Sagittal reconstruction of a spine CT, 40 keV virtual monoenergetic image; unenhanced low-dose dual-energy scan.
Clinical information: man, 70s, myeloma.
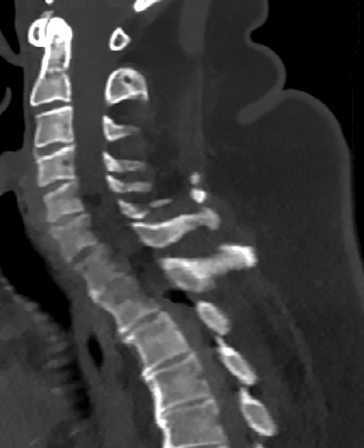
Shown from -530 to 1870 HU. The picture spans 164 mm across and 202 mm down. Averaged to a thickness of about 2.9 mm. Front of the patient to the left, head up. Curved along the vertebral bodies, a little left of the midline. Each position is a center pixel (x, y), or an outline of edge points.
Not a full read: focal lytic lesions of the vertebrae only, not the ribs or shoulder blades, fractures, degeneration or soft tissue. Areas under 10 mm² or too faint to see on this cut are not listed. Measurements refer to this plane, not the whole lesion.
Vertebrae in view: C1 to T4.
Recorded lesions:
No lytic lesion was outlined on this cut.